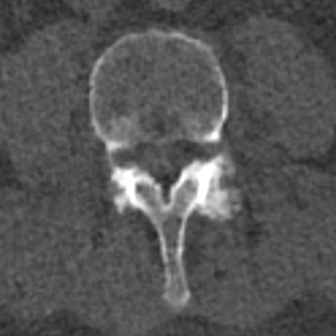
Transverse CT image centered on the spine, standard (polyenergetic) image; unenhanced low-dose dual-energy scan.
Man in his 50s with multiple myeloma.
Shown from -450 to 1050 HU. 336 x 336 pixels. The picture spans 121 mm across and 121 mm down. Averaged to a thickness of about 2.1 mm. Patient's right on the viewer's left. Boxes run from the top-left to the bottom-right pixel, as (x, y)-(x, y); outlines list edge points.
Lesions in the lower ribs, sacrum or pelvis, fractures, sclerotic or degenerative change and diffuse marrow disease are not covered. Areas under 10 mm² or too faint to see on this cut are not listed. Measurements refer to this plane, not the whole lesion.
Region: lumbar spine.
The vertebra's cross-section is at (90, 28)-(234, 307).
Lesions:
Focal lytic lesion, 0.7 x 0.5 cm, at (111, 99)-(126, 114).
In all, one focal lytic lesion on this image.